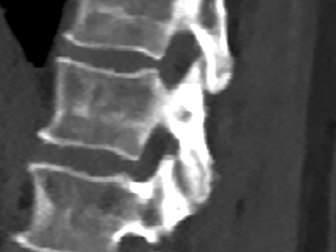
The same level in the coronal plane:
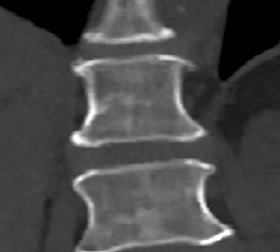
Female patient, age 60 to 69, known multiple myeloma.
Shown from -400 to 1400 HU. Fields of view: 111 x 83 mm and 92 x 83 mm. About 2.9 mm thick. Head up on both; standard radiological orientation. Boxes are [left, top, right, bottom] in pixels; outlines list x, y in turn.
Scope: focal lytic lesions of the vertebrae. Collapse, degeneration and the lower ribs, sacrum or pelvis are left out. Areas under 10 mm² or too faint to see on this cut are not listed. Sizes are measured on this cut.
Two enlarged CT reformats of a vertebra, sagittal then coronal, virtual monoenergetic reconstruction at 40 keV; low-dose technique without contrast.
Region: thoracic and lumbar spine.
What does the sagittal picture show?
[{"label": "osteolytic lesion", "size": "0.8 x 0.6 cm", "location": "outline [66, 73, 74, 73, 81, 85, 78, 93, 72, 97, 68, 97, 64, 87]"},
{"label": "osteolytic lesion", "size": "0.6 x 0.3 cm", "location": "[47, 177, 57, 192]"},
{"label": "osteolytic lesion", "size": "0.9 x 0.7 cm", "location": "outline [110, 188, 113, 188, 120, 206, 118, 214, 104, 212, 97, 204]"}]
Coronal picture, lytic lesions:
[{"label": "osteolytic lesion", "size": "0.9 x 0.7 cm", "location": "outline [99, 71, 106, 72, 105, 76, 116, 83, 116, 88, 101, 97, 94, 91, 94, 81]"}]
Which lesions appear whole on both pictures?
Sagittal [64, 73, 81, 97] matches coronal [94, 71, 116, 97]; AP 6 mm, transverse 7 mm, craniocaudal 9 mm.